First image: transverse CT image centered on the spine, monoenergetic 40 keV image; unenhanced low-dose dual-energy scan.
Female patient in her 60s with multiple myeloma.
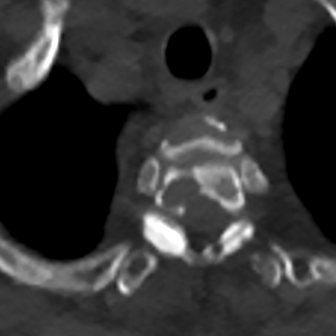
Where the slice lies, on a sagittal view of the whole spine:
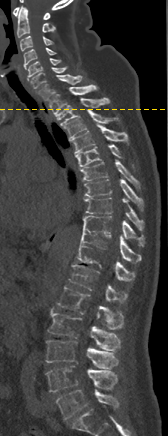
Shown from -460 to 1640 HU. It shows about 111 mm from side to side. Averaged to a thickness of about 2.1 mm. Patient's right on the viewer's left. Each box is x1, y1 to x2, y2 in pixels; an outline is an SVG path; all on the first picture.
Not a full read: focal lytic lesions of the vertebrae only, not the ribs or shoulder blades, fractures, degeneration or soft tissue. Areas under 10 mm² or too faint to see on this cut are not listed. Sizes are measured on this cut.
The slice cuts parts of T1, T2 and T3.
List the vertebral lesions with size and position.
Focal lytic lesion, 2.1 x 0.9 cm, outline M193 119H200L219 131H227L233 139L227 144L216 136H195L185 142L171 144L169 136L179 126Z.
Focal lytic lesion, 1.3 x 0.9 cm, at x1=163 y1=178 x2=199 y2=207.